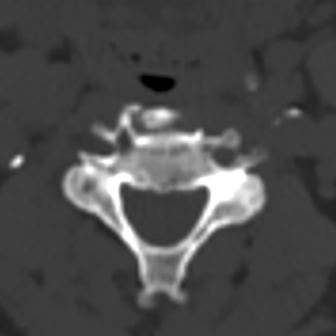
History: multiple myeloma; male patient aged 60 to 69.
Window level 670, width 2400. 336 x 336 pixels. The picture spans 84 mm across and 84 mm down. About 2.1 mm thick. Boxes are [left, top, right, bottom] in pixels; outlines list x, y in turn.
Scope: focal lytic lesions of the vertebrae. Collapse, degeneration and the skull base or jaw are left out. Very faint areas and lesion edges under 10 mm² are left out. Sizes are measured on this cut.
Spine CT, axial close-up, 40 keV virtual monoenergetic image; unenhanced low-dose dual-energy scan.
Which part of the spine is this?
Region: cervical spine.
Levels in the slice: C3 and C4.
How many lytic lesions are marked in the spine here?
One osteolytic lesion.
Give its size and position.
5 mm osteolytic lesion, at [120, 130, 130, 150].